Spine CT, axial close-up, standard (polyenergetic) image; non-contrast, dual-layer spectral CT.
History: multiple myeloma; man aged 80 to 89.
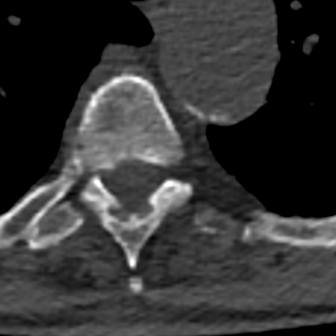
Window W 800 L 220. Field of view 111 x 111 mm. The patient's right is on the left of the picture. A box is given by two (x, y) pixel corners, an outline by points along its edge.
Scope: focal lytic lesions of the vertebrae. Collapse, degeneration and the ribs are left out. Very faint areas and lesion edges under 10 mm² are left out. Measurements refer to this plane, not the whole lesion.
Thoracic spine.
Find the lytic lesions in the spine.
- Focal lytic lesion, 9 mm, at (102, 105)-(120, 129).